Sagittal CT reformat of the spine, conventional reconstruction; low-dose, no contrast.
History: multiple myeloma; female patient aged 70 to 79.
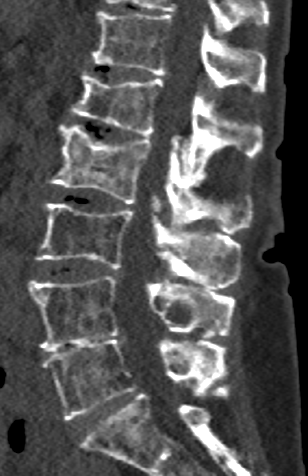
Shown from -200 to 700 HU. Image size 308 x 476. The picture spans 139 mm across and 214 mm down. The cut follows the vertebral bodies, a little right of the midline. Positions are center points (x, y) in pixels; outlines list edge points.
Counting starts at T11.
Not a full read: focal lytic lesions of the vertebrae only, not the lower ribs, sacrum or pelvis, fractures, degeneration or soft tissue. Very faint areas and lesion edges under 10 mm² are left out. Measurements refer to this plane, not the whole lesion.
Vertebrae in view: T11 to L5.
Spine lesions on this image:
10 x 8 mm lytic lesion, at center (99, 105). 22 x 15 mm lytic lesion, in 3 parts (size of the first), center (70, 233), center (114, 238) and center (86, 246). 23 x 9 mm lytic lesion, in 3 parts (size of the first), center (57, 312), center (104, 300) and center (88, 321). 12 x 9 mm lytic lesion, at center (179, 313). 12 x 6 mm lytic lesion, in 2 parts (size of the first), center (72, 394) and center (56, 365). 11 x 6 mm lytic lesion, at center (112, 356).
Summary: six lytic lesions.